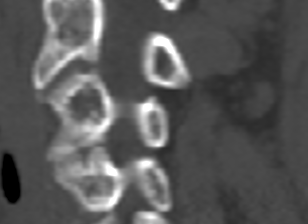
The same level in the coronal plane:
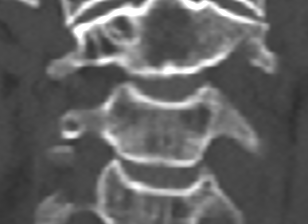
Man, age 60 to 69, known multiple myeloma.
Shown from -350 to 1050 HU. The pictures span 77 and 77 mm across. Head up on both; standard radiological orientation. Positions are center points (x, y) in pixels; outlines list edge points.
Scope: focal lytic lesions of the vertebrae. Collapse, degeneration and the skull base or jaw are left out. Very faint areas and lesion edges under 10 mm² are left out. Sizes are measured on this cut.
Spine CT, one level in sagittal and coronal reformats, conventional image; low-dose, no contrast.
The pictures show the cervical spine.
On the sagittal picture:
- 0.8 x 0.6 cm focal osteolytic lesion, at center (85, 103).
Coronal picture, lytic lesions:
0.6 x 0.3 cm focal osteolytic lesion, at center (103, 45).
Partly shown focal osteolytic lesion, at center (169, 31); about 50 HU inside.
0.4 x 0.3 cm focal osteolytic lesion, at center (124, 108).
0.8 x 0.5 cm focal osteolytic lesion, at center (194, 118).
0.6 x 0.3 cm focal osteolytic lesion, at center (178, 209).
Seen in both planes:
Sagittal center (85, 103) matches coronal center (194, 118); AP 7 mm, transverse 7 mm, craniocaudal 7 mm.